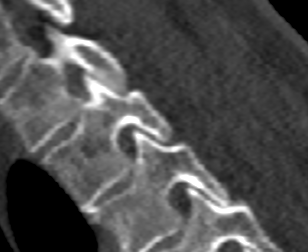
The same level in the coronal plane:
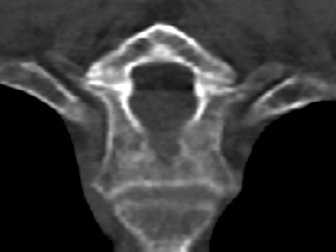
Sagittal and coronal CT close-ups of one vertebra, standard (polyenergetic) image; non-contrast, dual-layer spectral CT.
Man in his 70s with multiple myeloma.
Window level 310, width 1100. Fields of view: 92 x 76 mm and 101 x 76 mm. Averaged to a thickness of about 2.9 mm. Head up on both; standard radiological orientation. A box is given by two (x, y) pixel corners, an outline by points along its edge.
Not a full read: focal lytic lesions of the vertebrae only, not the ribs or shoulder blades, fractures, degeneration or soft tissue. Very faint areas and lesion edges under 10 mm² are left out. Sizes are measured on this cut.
Cervical and thoracic spine.
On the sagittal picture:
Focal osteolytic lesion, partly visible, at (0, 24)-(9, 53).
Focal osteolytic lesion, 9 mm, outline (85, 137) (92, 140) (98, 137) (105, 139) (109, 150) (99, 149) (94, 152) (93, 157) (86, 156) (81, 150).
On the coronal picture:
Focal osteolytic lesion, 6 mm, at (112, 136)-(122, 153).
Focal osteolytic lesion, 5 mm, at (129, 133)-(141, 149).
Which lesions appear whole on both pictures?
Sagittal (81, 137)-(109, 157) matches coronal (112, 136)-(122, 153).